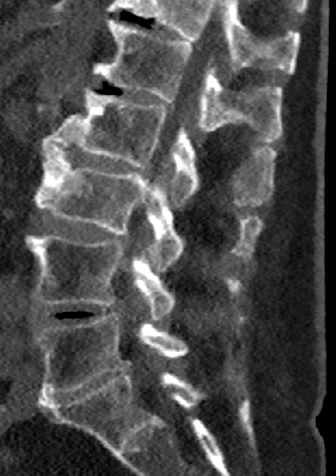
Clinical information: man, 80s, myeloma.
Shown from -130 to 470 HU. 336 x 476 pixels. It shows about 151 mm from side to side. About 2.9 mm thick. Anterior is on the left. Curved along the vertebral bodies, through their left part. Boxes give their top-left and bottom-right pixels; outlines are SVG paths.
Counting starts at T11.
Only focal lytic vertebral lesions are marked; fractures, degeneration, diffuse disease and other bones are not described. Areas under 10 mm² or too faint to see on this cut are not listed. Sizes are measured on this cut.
Sagittal CT reformat of the spine, monoenergetic 120 keV image; low-dose technique without contrast.
Vertebrae in view: T11 to L5.
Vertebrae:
T11: x1=289 y1=0 x2=306 y2=11; T12: x1=108 y1=0 x2=298 y2=73; L1: x1=95 y1=21 x2=283 y2=142; L2: x1=46 y1=89 x2=276 y2=206; L3: x1=36 y1=141 x2=263 y2=271; L4: x1=25 y1=236 x2=239 y2=319; L5: x1=36 y1=314 x2=187 y2=397
Spine lesions on this image:
7 mm focal osteolytic lesion, at x1=123 y1=54 x2=137 y2=61. Focal osteolytic lesion, 12 mm, at x1=95 y1=107 x2=118 y2=133. Focal osteolytic lesion, 20 mm, outline M69 248H72V257L74 258L75 263L79 265L80 277L79 283L73 289L67 291L61 283L69 277V271L60 262L59 258H68Z. 19 mm focal osteolytic lesion, at x1=56 y1=335 x2=74 y2=376.
Total: four focal osteolytic lesions.